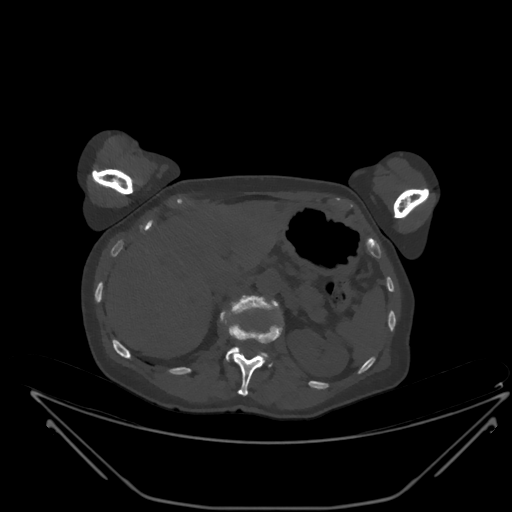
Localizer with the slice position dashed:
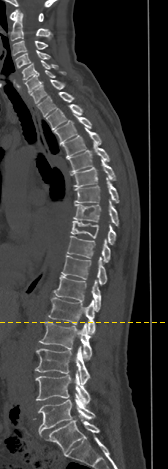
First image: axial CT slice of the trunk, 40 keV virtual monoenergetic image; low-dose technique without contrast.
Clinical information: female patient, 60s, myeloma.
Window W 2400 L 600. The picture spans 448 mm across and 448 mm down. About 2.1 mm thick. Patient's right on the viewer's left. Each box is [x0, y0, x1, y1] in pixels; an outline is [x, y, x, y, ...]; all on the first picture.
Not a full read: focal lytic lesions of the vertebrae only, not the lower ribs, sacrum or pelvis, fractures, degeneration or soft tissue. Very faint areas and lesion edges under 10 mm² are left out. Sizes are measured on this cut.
Levels in the slice: L1 and L2.
Recorded lesions:
No lytic lesion was outlined on this cut.